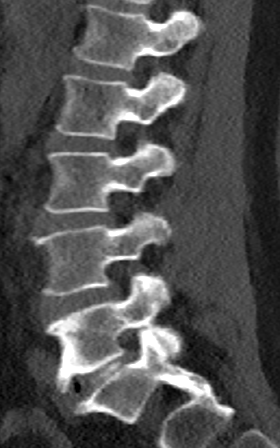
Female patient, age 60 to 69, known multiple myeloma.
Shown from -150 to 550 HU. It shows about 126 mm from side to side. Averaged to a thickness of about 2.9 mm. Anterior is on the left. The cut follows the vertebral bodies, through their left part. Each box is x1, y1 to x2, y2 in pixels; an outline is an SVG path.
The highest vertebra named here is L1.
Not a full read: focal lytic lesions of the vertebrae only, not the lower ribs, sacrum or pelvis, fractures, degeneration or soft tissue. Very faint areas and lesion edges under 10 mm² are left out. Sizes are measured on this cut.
Sagittal reconstruction of a spine CT, monoenergetic 120 keV image; non-contrast, dual-layer spectral CT.
The image shows L1 to L5.
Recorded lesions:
| Label | Size on this cut | Position |
|---|---|---|
| osteolytic lesion | 23 mm | outline M95 11L101 15L100 17L103 20H105L107 16L122 19L123 29L131 31L136 39L129 40L127 38H121L116 33L110 34L107 25L105 23H100L94 15Z |